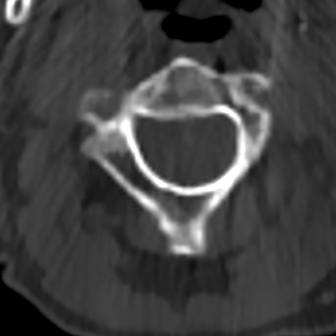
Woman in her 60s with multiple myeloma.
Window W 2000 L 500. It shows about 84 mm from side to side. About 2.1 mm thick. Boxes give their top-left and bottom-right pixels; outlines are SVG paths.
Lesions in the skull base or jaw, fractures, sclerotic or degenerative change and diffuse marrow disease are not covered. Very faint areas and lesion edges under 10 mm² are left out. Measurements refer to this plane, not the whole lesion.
Axial CT slice, enlarged on the vertebra, monoenergetic 40 keV image; low-dose, no contrast.
The slice passes through C2.
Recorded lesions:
Focal lytic lesion, 4 mm, at x1=163 y1=91 x2=180 y2=104.
Total: one focal lytic lesion.